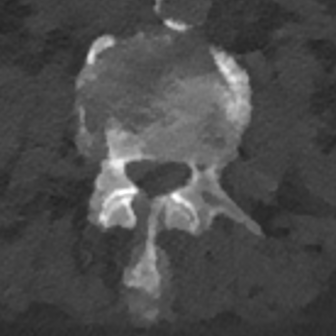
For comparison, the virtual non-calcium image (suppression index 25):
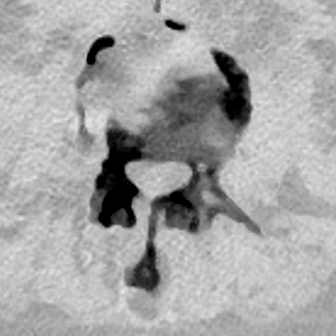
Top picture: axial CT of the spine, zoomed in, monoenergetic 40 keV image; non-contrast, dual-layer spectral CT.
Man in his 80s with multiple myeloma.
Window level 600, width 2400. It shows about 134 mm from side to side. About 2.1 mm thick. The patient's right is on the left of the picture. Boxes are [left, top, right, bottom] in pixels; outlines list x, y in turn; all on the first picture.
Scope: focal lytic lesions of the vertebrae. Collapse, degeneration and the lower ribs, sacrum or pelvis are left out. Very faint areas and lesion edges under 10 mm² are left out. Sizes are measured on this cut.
Region: lumbar spine.
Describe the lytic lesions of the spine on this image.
No lytic lesion was outlined on this cut.